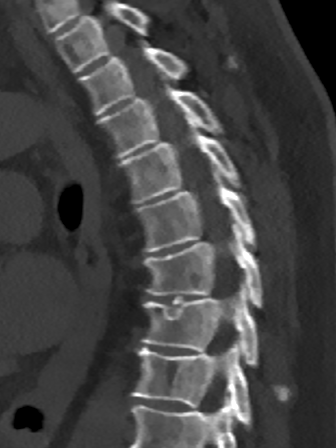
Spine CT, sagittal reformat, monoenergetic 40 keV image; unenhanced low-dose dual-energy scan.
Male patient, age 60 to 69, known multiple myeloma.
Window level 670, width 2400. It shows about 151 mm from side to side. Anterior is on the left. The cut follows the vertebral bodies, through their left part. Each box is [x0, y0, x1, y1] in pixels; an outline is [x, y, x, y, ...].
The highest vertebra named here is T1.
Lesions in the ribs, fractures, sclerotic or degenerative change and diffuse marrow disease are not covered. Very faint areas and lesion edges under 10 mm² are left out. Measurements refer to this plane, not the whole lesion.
Levels shown: T1 to T10.
Spine lesions on this image:
1.0 x 0.4 cm focal lytic lesion, at [64, 44, 78, 62]. 0.6 x 0.5 cm focal lytic lesion, at [190, 274, 200, 287]. 1.2 x 0.5 cm focal lytic lesion, at [166, 361, 176, 386].
In all, three focal lytic lesions on this image. The largest measures 1.2 x 0.5 cm.